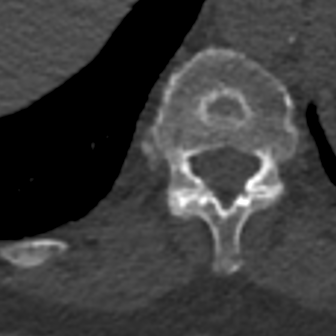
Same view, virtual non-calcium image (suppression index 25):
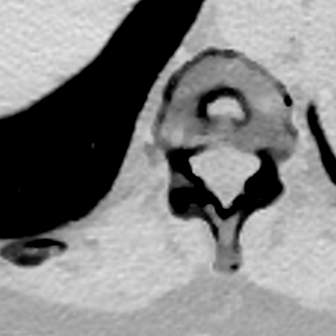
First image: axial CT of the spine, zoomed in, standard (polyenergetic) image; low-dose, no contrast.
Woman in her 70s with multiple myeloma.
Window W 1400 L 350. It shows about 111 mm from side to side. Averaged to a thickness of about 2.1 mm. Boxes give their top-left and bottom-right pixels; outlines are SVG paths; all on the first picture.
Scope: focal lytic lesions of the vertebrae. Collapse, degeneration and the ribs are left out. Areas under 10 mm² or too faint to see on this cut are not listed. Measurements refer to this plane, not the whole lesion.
The slice lies in the thoracic spine.
The slice cuts parts of T11 and T12.
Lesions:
[{"label": "focal lytic lesion", "size": "9 by 7 mm", "location": "x1=260 y1=94 x2=286 y2=116"}]